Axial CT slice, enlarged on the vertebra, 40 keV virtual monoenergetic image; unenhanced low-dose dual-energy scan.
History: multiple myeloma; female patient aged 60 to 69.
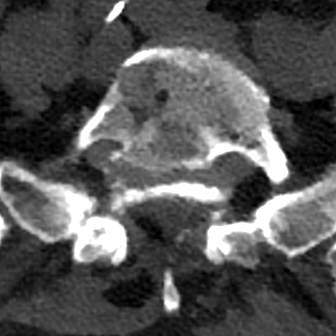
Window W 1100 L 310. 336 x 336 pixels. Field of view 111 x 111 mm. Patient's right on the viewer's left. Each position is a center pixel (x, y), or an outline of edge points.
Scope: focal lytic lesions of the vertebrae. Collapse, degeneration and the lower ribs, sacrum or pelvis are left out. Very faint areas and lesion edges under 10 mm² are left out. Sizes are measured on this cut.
Region: lumbar spine.
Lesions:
- Osteolytic lesion, 9 x 6 mm, at center (138, 117).